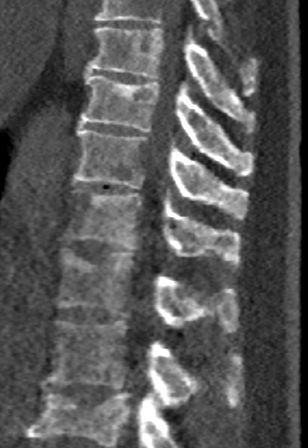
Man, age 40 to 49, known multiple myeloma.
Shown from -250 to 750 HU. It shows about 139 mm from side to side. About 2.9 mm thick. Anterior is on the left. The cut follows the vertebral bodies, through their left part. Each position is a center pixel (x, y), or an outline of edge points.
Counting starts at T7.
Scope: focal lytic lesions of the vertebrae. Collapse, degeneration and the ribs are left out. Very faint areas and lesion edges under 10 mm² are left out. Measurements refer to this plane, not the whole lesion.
Sagittal CT reformat of the spine, standard (polyenergetic) image; unenhanced low-dose dual-energy scan.
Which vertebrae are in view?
Levels shown: T7 to L2.
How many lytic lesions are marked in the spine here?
Six osteolytic lesions.
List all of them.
Osteolytic lesion, partly visible, at center (144, 8).
Osteolytic lesion, 5 x 3 mm, at center (144, 46).
Osteolytic lesion, 9 x 7 mm, at center (121, 171).
Osteolytic lesion, 12 x 4 mm, at center (141, 154).
Osteolytic lesion, 11 x 9 mm, at center (81, 202).
Osteolytic lesion, 6 x 4 mm, at center (76, 228).